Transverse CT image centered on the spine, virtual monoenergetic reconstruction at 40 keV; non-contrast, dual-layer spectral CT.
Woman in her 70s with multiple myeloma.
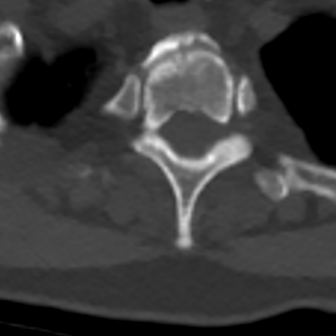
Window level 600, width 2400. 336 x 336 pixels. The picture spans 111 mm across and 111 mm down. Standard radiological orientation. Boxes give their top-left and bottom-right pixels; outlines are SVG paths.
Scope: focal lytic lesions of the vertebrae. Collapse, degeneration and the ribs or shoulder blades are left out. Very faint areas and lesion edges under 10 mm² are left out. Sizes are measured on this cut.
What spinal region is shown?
Region: thoracic spine.
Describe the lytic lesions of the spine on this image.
No lytic lesion was outlined on this cut.